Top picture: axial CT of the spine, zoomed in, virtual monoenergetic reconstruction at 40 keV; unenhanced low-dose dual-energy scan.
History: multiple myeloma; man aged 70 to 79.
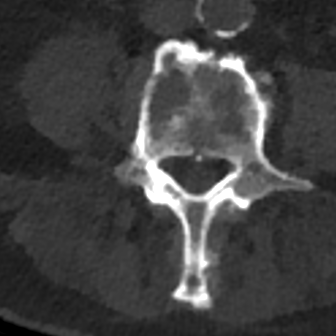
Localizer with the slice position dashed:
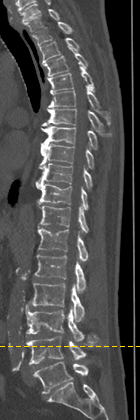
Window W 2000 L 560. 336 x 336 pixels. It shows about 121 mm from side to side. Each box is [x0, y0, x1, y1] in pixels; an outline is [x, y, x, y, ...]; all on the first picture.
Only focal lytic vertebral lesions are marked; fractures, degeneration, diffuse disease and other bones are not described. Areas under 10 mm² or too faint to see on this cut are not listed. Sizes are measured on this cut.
Level: L4.
Vertebra: [115, 39, 311, 307].
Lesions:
2.5 x 1.3 cm focal lytic lesion, in 2 parts (size of the first), outline [173, 69, 177, 69, 183, 74, 189, 88, 189, 97, 183, 106, 175, 106, 171, 110, 170, 119, 164, 120, 160, 124, 156, 135, 153, 133, 150, 121, 150, 102, 158, 78, 167, 77] and outline [224, 69, 235, 75, 238, 93, 244, 98, 237, 112, 244, 123, 241, 129, 244, 136, 249, 138, 248, 141, 245, 140, 244, 136, 222, 133, 220, 128, 226, 114, 219, 107, 212, 107, 212, 95, 220, 86, 220, 74].
Summary: one focal lytic lesion.